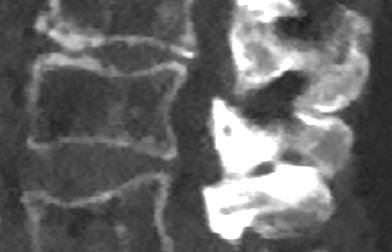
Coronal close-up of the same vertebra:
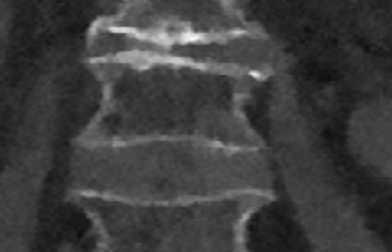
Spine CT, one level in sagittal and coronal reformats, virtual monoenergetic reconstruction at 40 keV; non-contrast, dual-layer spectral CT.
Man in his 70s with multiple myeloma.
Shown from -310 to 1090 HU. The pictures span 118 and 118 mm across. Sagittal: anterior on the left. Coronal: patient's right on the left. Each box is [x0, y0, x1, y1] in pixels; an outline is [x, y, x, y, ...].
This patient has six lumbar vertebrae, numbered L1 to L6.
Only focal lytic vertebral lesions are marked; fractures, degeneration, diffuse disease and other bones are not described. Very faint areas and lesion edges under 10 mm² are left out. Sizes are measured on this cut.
Region: lumbar spine.
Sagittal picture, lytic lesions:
- 27 x 20 mm osteolytic lesion, in 2 parts (size of the first), outline [60, 69, 88, 71, 101, 77, 104, 82, 98, 86, 104, 92, 98, 100, 102, 109, 95, 114, 91, 132, 71, 130, 68, 135, 61, 134, 43, 142, 39, 140, 40, 132, 49, 121, 37, 106, 40, 86, 49, 81, 47, 76, 51, 71] and [122, 77, 173, 139].
- 9 x 7 mm osteolytic lesion, at [68, 209, 94, 237].
- Partly shown osteolytic lesion, at [122, 181, 161, 251].
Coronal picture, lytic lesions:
- 41 x 20 mm osteolytic lesion, outline [157, 68, 175, 74, 188, 69, 211, 78, 228, 77, 232, 84, 229, 108, 204, 105, 188, 134, 180, 134, 177, 128, 169, 134, 159, 130, 137, 134, 133, 128, 108, 134, 103, 119, 119, 107, 113, 86, 127, 71, 140, 80].
- Partly shown osteolytic lesion, outline [98, 199, 115, 209, 112, 217, 118, 227, 141, 227, 143, 218, 149, 219, 154, 215, 160, 224, 160, 228, 154, 229, 160, 240, 157, 251, 140, 251, 139, 243, 135, 245, 135, 251, 116, 251, 119, 239, 107, 232, 105, 224, 108, 220, 103, 219, 91, 204].